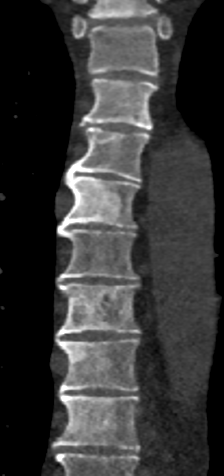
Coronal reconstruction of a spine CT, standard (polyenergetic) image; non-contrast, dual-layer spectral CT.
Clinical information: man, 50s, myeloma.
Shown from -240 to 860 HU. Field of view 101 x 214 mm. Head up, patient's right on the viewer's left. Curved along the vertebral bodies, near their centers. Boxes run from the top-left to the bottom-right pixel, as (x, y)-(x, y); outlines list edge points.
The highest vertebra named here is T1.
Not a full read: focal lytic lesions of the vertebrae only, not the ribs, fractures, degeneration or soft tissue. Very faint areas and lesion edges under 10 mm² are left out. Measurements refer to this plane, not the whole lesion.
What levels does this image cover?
Vertebrae in view: T1 to T10.
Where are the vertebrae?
T1: (88, 0)-(156, 18)
T2: (88, 27)-(159, 74)
T3: (82, 79)-(156, 128)
T4: (67, 128)-(148, 179)
T5: (60, 175)-(139, 228)
T6: (60, 230)-(137, 279)
T7: (58, 284)-(139, 334)
T8: (56, 339)-(139, 390)
T9: (53, 394)-(139, 448)
T10: (56, 454)-(139, 475)
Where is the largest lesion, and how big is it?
10 by 7 mm osteolytic lesion, at (76, 252)-(94, 271); about 150 HU inside.
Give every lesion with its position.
10 by 7 mm osteolytic lesion, at (76, 252)-(94, 271); about 150 HU inside.
5 by 4 mm osteolytic lesion, at (73, 314)-(82, 324).
6 by 4 mm osteolytic lesion, at (116, 406)-(124, 418).